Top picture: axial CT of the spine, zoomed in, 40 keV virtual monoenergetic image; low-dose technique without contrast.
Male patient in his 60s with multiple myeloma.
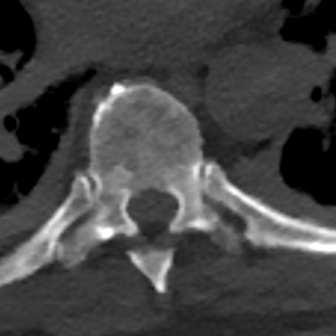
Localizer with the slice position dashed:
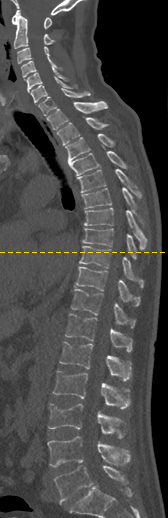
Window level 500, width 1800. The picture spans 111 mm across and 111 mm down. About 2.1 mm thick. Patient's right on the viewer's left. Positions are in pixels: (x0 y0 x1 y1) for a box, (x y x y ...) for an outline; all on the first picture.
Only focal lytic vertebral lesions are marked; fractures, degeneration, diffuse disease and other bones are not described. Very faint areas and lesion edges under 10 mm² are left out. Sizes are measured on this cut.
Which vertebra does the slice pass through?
The slice cuts parts of T8 and T9.
Vertebra: (58 83 242 265).
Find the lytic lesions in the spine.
- Osteolytic lesion, 0.6 x 0.4 cm, at (123 127 139 138).
- Osteolytic lesion, 0.7 x 0.5 cm, at (147 106 166 122).